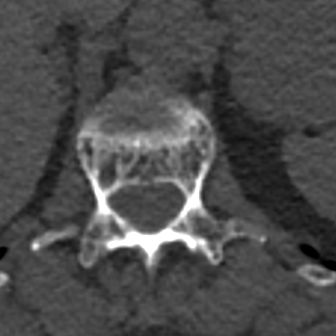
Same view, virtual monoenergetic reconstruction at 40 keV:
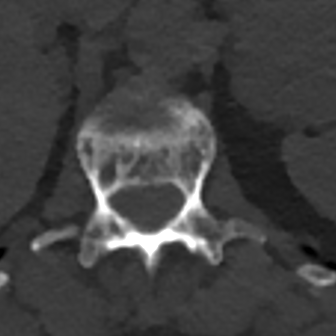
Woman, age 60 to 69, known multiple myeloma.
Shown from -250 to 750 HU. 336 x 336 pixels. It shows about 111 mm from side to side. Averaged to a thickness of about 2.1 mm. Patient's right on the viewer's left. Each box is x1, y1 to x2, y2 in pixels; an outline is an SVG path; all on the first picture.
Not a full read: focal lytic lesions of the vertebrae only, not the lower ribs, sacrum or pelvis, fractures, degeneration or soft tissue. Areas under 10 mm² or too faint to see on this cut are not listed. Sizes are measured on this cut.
First image: spine CT, axial close-up, standard (polyenergetic) image; unenhanced low-dose dual-energy scan.
Lumbar spine.
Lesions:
| Finding | Size | Location |
|---|---|---|
| focal lytic lesion | 9 by 5 mm | x1=101 y1=157 x2=115 y2=183 |